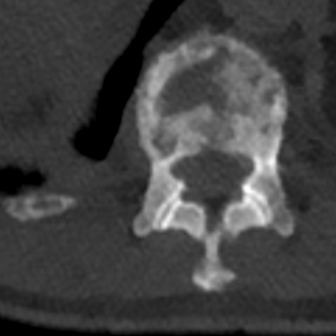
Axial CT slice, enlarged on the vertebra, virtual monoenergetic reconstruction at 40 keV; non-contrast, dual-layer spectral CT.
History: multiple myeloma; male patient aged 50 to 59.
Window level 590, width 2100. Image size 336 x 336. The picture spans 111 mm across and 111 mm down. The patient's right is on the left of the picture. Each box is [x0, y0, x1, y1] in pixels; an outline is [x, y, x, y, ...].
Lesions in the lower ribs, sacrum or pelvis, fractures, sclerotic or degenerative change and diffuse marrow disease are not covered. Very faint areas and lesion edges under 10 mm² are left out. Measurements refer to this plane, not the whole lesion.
Thoracic and lumbar spine.
Vertebra: [133, 32, 295, 234].
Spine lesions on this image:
Focal lytic lesion, 9 x 7 mm, at [151, 133, 177, 155]. 6 x 4 mm focal lytic lesion, at [262, 90, 274, 102].
In all, two focal lytic lesions on this image. Largest: 9 x 7 mm.